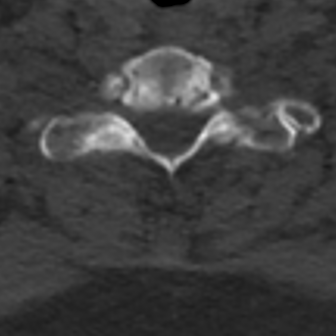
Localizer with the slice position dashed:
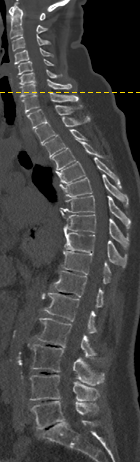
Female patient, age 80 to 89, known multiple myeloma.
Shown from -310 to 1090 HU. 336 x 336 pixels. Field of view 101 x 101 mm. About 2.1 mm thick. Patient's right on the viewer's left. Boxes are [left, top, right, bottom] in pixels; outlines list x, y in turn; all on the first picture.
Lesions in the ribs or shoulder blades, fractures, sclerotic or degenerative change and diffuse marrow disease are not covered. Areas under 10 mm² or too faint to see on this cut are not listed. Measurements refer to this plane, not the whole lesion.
Top picture: spine CT, axial close-up, standard (polyenergetic) image; low-dose technique without contrast.
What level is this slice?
Levels in the slice: C7 and T1.
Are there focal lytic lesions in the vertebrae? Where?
No lytic lesion was outlined on this cut.